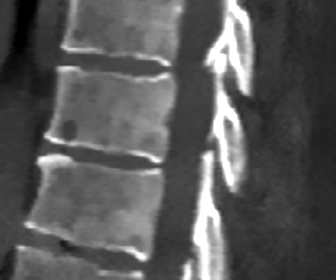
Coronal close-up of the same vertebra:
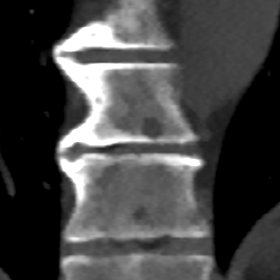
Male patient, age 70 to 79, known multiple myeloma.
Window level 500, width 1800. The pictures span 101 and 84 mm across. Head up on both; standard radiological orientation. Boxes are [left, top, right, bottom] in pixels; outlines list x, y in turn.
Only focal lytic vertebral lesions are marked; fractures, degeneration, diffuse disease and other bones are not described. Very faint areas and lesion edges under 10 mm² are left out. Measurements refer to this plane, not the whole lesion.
Sagittal and coronal CT close-ups of one vertebra, monoenergetic 40 keV image; low-dose technique without contrast.
Region: thoracic spine.
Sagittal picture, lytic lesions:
| Label | Size on this cut | Position |
|---|---|---|
| lytic lesion | 6 by 5 mm | [61, 120, 76, 140] |
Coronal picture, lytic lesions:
| Finding | Size | Location |
|---|---|---|
| lytic lesion | 7 by 6 mm | [141, 117, 163, 136] |
| lytic lesion | 5 by 4 mm | [132, 206, 147, 220] |
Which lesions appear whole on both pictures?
Sagittal [61, 120, 76, 140] matches coronal [141, 117, 163, 136]; AP 5 mm, transverse 7 mm, craniocaudal 6 mm.